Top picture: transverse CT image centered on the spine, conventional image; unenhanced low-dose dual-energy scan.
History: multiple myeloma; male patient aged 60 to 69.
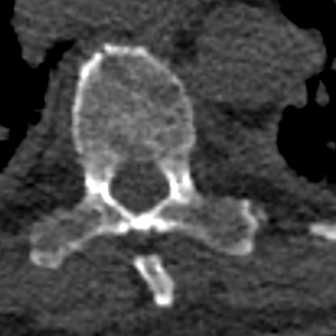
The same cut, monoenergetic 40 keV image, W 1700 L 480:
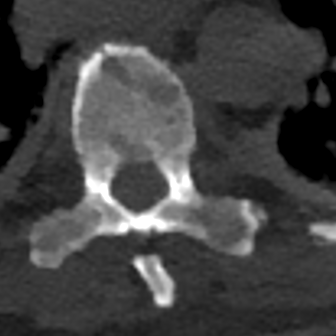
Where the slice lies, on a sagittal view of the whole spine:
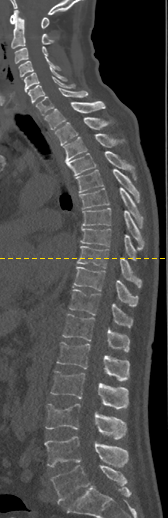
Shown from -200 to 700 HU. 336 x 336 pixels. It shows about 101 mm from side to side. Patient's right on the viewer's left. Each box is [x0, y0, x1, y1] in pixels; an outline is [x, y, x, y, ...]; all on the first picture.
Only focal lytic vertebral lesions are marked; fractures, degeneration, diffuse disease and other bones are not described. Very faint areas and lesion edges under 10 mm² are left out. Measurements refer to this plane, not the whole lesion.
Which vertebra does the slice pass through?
Levels in the slice: T8 and T9.
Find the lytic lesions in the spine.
Focal lytic lesion, 11 mm, outline [111, 56, 116, 57, 117, 64, 129, 73, 132, 84, 122, 84, 117, 76, 102, 68, 102, 64].
Focal lytic lesion, 5 mm, at [109, 134, 125, 147].
Focal lytic lesion, 10 mm, at [147, 76, 179, 106].